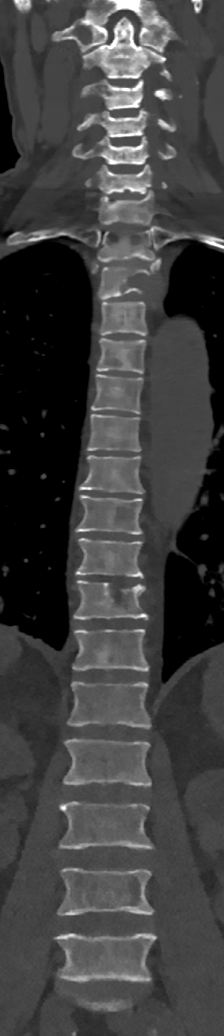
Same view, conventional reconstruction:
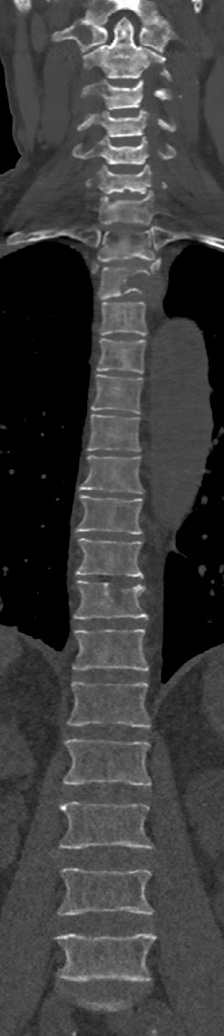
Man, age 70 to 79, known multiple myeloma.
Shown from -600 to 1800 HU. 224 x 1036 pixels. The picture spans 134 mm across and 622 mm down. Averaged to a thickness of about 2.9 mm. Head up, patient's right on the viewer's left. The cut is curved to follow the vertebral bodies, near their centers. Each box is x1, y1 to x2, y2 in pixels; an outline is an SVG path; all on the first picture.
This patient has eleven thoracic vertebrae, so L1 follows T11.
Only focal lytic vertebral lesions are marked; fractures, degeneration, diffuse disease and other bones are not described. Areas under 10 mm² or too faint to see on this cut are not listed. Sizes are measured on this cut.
First image: coronal reconstruction of a spine CT, monoenergetic 40 keV image; low-dose, no contrast.
Vertebrae in view: C1 to L5.
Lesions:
1.3 x 0.9 cm osteolytic lesion, at x1=72 y1=26 x2=91 y2=43. Osteolytic lesion, 0.7 x 0.6 cm, at x1=108 y1=233 x2=118 y2=242. 0.7 x 0.5 cm osteolytic lesion, at x1=131 y1=234 x2=139 y2=244. Osteolytic lesion, 1.8 x 1.1 cm, at x1=120 y1=274 x2=146 y2=292. 1.8 x 0.6 cm osteolytic lesion, at x1=129 y1=876 x2=139 y2=905.
Summary: five osteolytic lesions.